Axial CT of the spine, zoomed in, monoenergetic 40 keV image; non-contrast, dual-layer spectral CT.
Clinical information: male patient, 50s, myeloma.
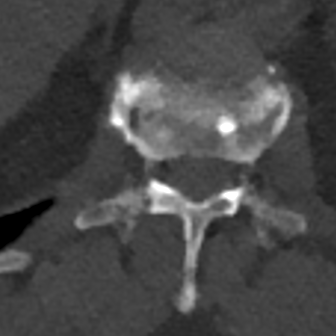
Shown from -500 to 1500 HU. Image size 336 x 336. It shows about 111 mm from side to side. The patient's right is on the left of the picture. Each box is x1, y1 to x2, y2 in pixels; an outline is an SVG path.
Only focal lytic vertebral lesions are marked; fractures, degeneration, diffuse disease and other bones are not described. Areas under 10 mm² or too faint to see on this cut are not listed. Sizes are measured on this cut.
The slice lies in the lumbar spine.
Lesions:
Focal osteolytic lesion, 0.8 x 0.3 cm, at x1=130 y1=108 x2=138 y2=130.
Total: one focal osteolytic lesion.